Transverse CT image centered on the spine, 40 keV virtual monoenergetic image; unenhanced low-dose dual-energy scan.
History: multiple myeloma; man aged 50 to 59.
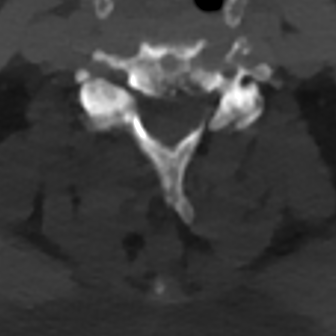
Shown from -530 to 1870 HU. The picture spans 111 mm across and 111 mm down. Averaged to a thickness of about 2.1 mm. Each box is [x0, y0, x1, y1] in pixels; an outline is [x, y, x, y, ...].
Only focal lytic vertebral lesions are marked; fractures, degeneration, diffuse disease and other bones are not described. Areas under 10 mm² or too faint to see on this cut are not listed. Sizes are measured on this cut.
The slice lies in the cervical spine.
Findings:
| Finding | Size | Location |
|---|---|---|
| focal lytic lesion | 0.6 x 0.4 cm | [161, 55, 177, 68] |
| focal lytic lesion | 1.1 x 0.6 cm | [191, 51, 222, 68] |